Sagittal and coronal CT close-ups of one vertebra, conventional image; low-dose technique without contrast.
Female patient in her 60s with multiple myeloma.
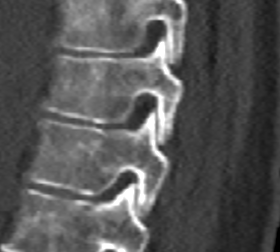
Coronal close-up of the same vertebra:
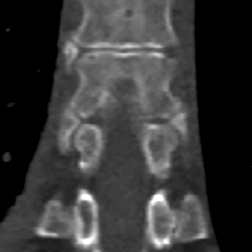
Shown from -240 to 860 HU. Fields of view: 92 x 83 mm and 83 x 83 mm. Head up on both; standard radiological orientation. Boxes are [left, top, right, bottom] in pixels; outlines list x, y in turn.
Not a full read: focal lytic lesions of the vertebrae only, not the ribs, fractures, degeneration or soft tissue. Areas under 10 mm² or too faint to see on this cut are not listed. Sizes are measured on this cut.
Thoracic spine.
The pictures are centered on T8. Neighbors in view: T7, T9 and T10.
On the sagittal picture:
Focal lytic lesion, 5 mm, at [123, 26, 133, 38].
Focal lytic lesion, 8 mm, at [106, 97, 127, 117].
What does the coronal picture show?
Focal lytic lesion, 6 mm, at [155, 96, 171, 112].
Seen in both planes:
The lesion at [106, 97, 127, 117] (sagittal) is the one at [155, 96, 171, 112] (coronal): 7 mm front to back, 5 mm side to side, 7 mm tall.